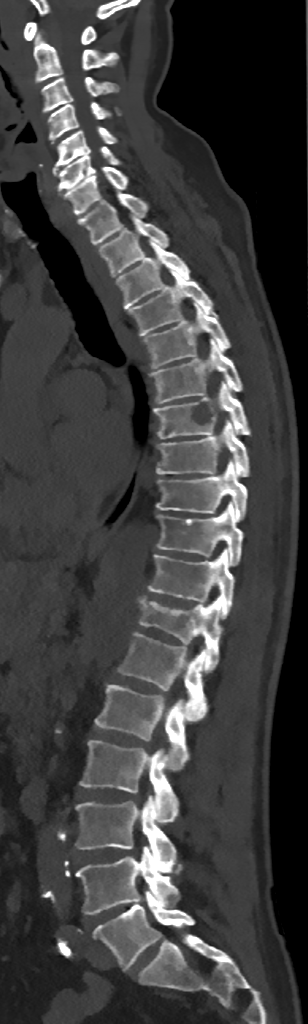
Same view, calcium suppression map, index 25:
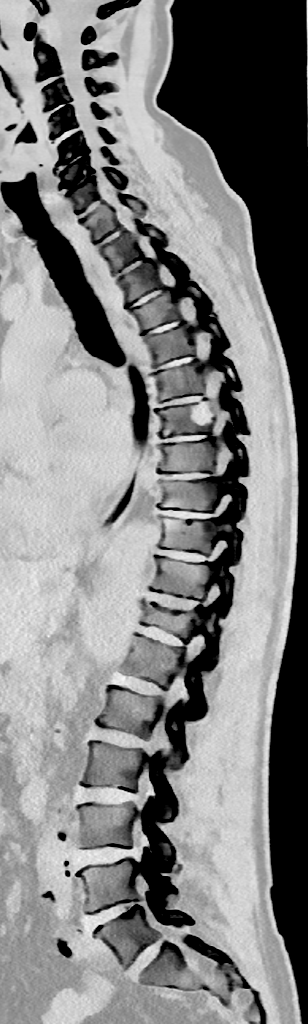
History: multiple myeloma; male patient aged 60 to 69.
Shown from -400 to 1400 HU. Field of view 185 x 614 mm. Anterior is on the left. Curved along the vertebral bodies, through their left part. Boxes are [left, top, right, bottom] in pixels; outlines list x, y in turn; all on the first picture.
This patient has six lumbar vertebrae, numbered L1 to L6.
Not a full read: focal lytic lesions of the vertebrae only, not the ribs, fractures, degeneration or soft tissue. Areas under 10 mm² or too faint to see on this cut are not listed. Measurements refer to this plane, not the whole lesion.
First image: spine CT, sagittal reformat, virtual monoenergetic reconstruction at 40 keV; low-dose technique without contrast.
Vertebrae in view: C1 to L6.
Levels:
C1: [24, 22, 96, 44]
C2: [34, 37, 118, 80]
C3: [42, 77, 118, 110]
C4: [48, 103, 105, 139]
C5: [55, 128, 115, 168]
C6: [54, 147, 118, 189]
C7: [64, 167, 126, 214]
T1: [78, 194, 147, 243]
T2: [99, 216, 167, 274]
T3: [116, 243, 188, 308]
T4: [129, 271, 214, 335]
T5: [144, 305, 229, 368]
T6: [151, 340, 241, 403]
T7: [154, 384, 248, 438]
T8: [156, 421, 248, 476]
T9: [156, 461, 247, 520]
T10: [157, 503, 242, 565]
T11: [148, 550, 234, 617]
T12: [140, 597, 221, 671]
L1: [118, 633, 205, 720]
L2: [95, 686, 188, 768]
L3: [80, 741, 177, 822]
L4: [75, 796, 175, 872]
L5: [76, 847, 180, 913]
L6: [104, 892, 194, 970]
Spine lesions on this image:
[{"label": "lytic lesion", "size": "7 x 4 mm", "location": "[175, 378, 183, 386]"},
{"label": "lytic lesion", "size": "9 x 4 mm", "location": "[162, 425, 173, 436]"},
{"label": "lytic lesion", "size": "15 x 13 mm", "location": "[191, 402, 212, 425]"}]